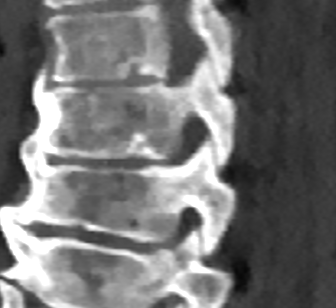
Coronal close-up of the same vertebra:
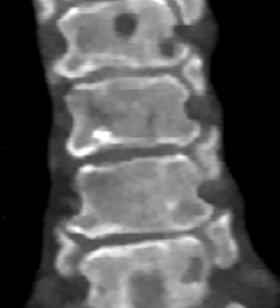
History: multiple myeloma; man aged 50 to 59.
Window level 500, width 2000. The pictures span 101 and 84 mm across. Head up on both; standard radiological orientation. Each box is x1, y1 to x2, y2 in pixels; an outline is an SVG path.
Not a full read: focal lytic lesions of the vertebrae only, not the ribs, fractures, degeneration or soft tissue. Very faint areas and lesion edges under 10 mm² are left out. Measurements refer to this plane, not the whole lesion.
Two enlarged CT reformats of a vertebra, sagittal then coronal, monoenergetic 40 keV image; non-contrast, dual-layer spectral CT.
The pictures show the thoracic spine.
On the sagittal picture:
8 by 5 mm focal osteolytic lesion, at x1=124 y1=102 x2=145 y2=120.
7 by 5 mm focal osteolytic lesion, at x1=83 y1=273 x2=102 y2=296.
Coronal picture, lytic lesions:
- 6 by 5 mm focal osteolytic lesion, at x1=115 y1=17 x2=134 y2=34.
- 6 by 4 mm focal osteolytic lesion, at x1=161 y1=39 x2=173 y2=56.
- 7 by 4 mm focal osteolytic lesion, at x1=89 y1=105 x2=110 y2=120.
- 6 by 4 mm focal osteolytic lesion, at x1=190 y1=263 x2=202 y2=280.
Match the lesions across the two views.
Sagittal x1=124 y1=102 x2=145 y2=120 matches coronal x1=89 y1=105 x2=110 y2=120; AP 6 mm, transverse 6 mm, craniocaudal 6 mm.